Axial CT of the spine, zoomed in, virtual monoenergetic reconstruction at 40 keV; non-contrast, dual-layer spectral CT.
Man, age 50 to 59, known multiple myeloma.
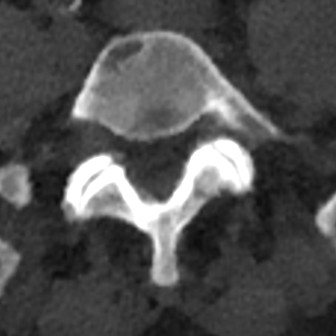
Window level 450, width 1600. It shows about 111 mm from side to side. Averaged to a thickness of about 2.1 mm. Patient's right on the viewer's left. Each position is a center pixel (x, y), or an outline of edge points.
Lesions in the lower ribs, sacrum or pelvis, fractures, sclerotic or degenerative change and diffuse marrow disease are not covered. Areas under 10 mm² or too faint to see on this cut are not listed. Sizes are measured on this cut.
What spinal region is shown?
The slice lies in the lumbar spine.
Level: L5.
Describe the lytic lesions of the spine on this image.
Lytic lesion, 14 x 6 mm, outline (130, 41) (141, 44) (139, 51) (124, 60) (119, 60) (115, 68) (105, 64) (112, 49) (122, 48).